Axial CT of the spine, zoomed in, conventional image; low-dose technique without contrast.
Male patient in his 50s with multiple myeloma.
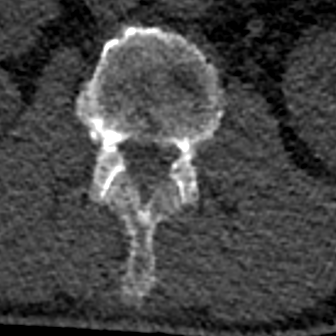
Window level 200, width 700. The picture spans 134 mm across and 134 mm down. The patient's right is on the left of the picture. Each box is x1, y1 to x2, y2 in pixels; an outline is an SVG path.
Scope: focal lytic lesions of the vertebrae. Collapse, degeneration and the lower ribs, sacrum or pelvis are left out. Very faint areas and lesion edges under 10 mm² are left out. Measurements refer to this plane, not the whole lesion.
The slice lies in the lumbar spine.
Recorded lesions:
Lytic lesion, 15 x 9 mm, at x1=170 y1=71 x2=200 y2=97.
Summary: one lytic lesion.